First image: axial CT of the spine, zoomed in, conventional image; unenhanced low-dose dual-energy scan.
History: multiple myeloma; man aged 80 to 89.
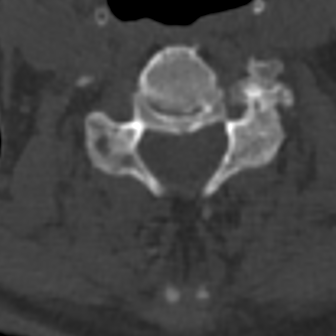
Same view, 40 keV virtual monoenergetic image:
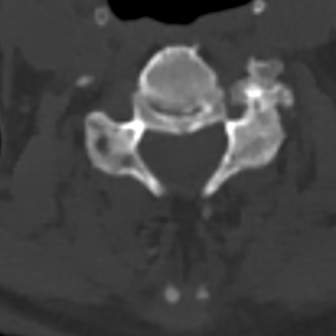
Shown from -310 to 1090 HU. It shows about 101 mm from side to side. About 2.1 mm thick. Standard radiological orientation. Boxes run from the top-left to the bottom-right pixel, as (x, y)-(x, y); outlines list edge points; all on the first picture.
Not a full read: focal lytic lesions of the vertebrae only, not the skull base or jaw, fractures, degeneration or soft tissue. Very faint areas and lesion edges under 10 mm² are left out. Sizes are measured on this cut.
The slice lies in the cervical spine.
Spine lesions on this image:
No focal lytic lesion is marked on this image.